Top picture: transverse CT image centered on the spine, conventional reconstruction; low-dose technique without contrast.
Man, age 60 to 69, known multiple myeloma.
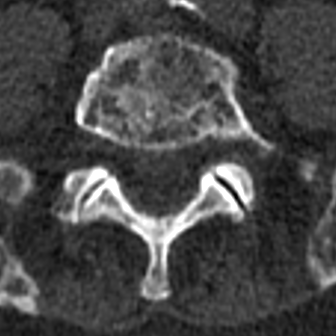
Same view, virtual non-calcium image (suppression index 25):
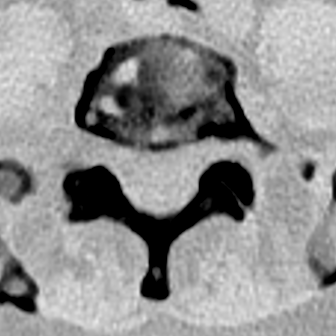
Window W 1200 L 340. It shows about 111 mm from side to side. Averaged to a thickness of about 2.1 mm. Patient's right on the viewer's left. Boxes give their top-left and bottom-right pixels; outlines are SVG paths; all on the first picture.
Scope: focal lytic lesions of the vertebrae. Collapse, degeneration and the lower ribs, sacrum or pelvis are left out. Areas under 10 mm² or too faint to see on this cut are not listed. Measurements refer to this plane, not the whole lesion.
The slice lies in the lumbar spine.
The vertebra's cross-section is at x1=78 y1=34 x2=269 y2=299.
Lesions:
7 mm focal lytic lesion, at x1=87 y1=101 x2=98 y2=121. 9 mm focal lytic lesion, at x1=102 y1=98 x2=123 y2=115. Focal lytic lesion, 11 mm, at x1=110 y1=60 x2=136 y2=84. Focal lytic lesion, 10 mm, at x1=149 y1=128 x2=179 y2=141. Focal lytic lesion, 25 mm, at x1=158 y1=39 x2=213 y2=106.
In all, five focal lytic lesions on this image. The largest measures 25 mm.